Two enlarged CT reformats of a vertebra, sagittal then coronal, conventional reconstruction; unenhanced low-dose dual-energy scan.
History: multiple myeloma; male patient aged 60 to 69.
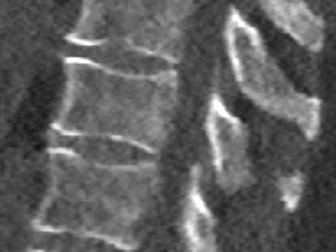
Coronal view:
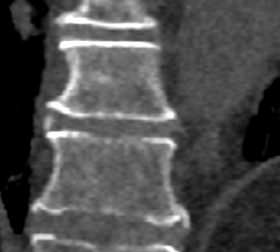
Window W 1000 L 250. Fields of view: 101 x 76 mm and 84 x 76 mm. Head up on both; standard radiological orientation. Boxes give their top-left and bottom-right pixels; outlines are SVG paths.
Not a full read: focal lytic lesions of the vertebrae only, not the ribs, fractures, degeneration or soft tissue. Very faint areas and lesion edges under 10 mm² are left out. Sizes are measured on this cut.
Region: thoracic spine.
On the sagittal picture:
11 mm lytic lesion, outline M108 9L120 12L124 34L117 38H96L93 36L94 27L104 22L102 15Z. 9 mm lytic lesion, outline M78 101L88 103L80 128L70 126L66 121L73 104Z. 5 mm lytic lesion, at x1=84 y1=71 x2=94 y2=86.
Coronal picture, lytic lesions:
Lytic lesion, 11 mm, outline M138 85H143L150 91V100L159 112L141 113L138 111L139 105L130 102L136 91L134 86Z.
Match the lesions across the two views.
Sagittal x1=66 y1=101 x2=88 y2=128 matches coronal x1=130 y1=85 x2=159 y2=113; AP 7 mm, transverse 9 mm, craniocaudal 8 mm.